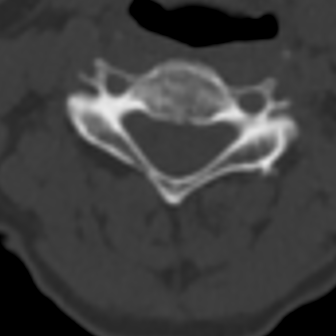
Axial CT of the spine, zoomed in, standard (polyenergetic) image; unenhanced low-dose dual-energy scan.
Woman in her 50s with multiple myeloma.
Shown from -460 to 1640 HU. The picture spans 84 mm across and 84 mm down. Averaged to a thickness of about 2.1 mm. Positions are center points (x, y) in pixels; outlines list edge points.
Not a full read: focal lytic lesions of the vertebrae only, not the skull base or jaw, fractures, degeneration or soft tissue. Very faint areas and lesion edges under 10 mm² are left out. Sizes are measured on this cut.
The slice lies in the cervical spine.
This is C4.
Lesions:
No focal lytic lesion is marked on this image.